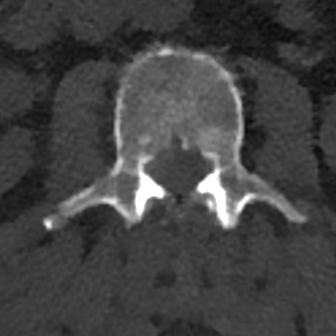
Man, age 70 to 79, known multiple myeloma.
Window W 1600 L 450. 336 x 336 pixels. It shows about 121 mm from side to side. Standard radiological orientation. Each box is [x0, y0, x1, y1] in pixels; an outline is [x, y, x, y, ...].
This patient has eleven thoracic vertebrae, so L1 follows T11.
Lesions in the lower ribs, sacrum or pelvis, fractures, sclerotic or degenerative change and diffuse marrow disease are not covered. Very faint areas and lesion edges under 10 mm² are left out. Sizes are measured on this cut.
Axial CT of the spine, zoomed in, virtual monoenergetic reconstruction at 40 keV; unenhanced low-dose dual-energy scan.
The slice lies in the lumbar spine.
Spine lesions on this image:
No focal lytic lesion is marked on this image.